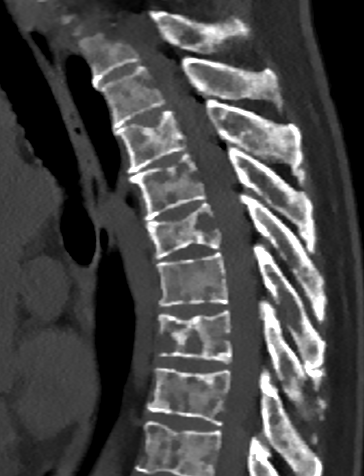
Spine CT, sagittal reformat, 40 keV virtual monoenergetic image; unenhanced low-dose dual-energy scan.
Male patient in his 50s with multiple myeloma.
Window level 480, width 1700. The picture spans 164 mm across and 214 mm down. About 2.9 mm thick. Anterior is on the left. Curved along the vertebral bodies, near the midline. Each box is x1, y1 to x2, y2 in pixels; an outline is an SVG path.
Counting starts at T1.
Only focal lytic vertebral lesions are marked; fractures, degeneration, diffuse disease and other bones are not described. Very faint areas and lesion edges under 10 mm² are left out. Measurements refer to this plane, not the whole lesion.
Vertebrae in view: T1 to T10.
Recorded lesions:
Partly shown lytic lesion, outline M27 0H112L116 5L109 14L117 19L111 24L127 32L134 43H125L122 39L109 40L101 31L85 35L87 25L80 22L71 33L77 38L74 41L80 53L68 51L54 40L55 34L51 29L35 19L36 14L24 9L23 4Z.
0.6 x 0.5 cm lytic lesion, in 2 parts (size of the first), x1=133 y1=132 x2=144 y2=143 and x1=141 y1=149 x2=153 y2=158.
0.8 x 0.5 cm lytic lesion, in 2 parts (size of the first), x1=152 y1=171 x2=168 y2=182 and x1=176 y1=162 x2=186 y2=175.
0.5 x 0.4 cm lytic lesion, at x1=167 y1=193 x2=175 y2=202.
0.5 x 0.3 cm lytic lesion, at x1=163 y1=242 x2=173 y2=249.
1.2 x 0.9 cm lytic lesion, outline M203 213H207L218 223V227L212 231V236L200 229H196L198 216Z.
0.7 x 0.5 cm lytic lesion, at x1=167 y1=287 x2=180 y2=298.
0.7 x 0.4 cm lytic lesion, at x1=202 y1=287 x2=215 y2=302.
1.0 x 0.9 cm lytic lesion, in 3 parts (size of the first), outline M164 331L170 333L171 337L177 343L173 351H158L156 348V342L159 335Z, x1=185 y1=330 x2=201 y2=353 and x1=169 y1=322 x2=184 y2=330.
1.1 x 0.8 cm lytic lesion, in 4 parts (size of the first), x1=168 y1=393 x2=190 y2=410, x1=204 y1=398 x2=218 y2=415, x1=187 y1=377 x2=205 y2=389 and x1=215 y1=377 x2=223 y2=387.
0.4 x 0.3 cm lytic lesion, at x1=150 y1=426 x2=157 y2=433.
0.9 x 0.5 cm lytic lesion, in 2 parts (size of the first), x1=161 y1=440 x2=179 y2=450 and x1=170 y1=456 x2=177 y2=468.
0.8 x 0.4 cm lytic lesion, at x1=202 y1=452 x2=218 y2=462.